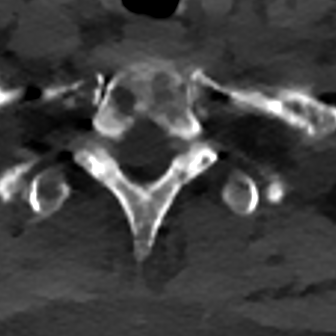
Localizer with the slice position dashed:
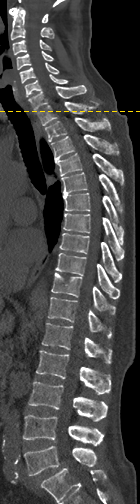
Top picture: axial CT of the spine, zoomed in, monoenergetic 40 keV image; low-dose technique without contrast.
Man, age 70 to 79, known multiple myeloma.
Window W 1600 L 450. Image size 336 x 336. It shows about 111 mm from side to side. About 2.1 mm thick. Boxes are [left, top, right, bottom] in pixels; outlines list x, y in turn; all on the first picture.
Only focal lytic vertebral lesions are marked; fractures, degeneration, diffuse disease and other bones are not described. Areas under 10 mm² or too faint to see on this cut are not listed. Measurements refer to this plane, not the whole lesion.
Levels in the slice: T1 and T2.
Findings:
1.0 x 0.7 cm focal lytic lesion, at [113, 86, 136, 115]. Focal lytic lesion, 0.9 x 0.7 cm, at [152, 78, 174, 103].
Total: two focal lytic lesions.